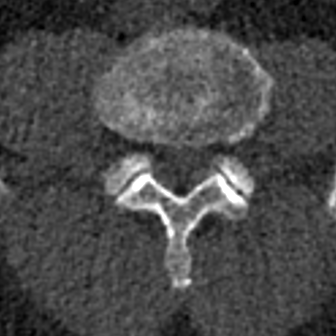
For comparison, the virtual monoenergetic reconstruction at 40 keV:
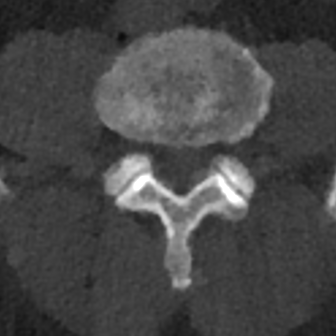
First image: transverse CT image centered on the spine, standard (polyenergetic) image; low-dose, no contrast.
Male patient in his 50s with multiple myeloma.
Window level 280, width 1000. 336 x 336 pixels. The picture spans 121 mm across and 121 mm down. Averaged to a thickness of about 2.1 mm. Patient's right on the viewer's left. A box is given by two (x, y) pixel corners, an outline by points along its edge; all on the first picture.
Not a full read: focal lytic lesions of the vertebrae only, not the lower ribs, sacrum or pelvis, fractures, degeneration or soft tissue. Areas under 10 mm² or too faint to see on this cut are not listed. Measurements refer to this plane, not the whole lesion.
Region: lumbar spine.
Levels in the slice: L4 and L5.
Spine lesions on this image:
No focal lytic lesion is marked on this image.